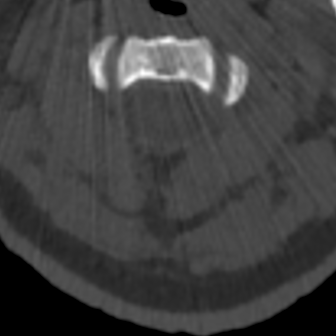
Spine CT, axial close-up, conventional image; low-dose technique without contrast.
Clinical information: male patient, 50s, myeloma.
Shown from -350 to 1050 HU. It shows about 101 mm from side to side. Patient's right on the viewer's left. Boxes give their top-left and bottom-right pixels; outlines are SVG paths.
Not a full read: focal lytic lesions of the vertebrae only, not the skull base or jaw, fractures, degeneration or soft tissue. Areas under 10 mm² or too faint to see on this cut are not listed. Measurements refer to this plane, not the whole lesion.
The slice cuts parts of C1 and C2.
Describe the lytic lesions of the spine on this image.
No lytic lesion is recorded on this cut.